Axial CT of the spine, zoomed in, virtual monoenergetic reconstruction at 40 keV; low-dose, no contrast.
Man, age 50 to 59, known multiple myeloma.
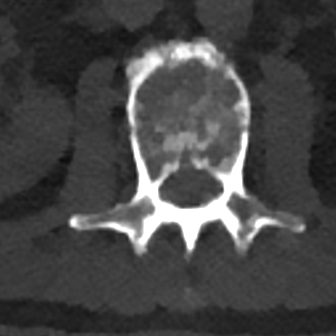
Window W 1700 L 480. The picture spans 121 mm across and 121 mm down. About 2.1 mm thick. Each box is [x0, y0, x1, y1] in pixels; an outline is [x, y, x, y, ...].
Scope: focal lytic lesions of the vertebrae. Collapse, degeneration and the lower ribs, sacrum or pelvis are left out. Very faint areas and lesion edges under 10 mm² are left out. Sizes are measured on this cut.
The slice lies in the lumbar spine.
The vertebra's cross-section is at [71, 42, 305, 253].
Recorded lesions:
Focal lytic lesion, 46 by 29 mm, in 2 parts (size of the first), outline [190, 61, 198, 61, 209, 71, 218, 71, 231, 80, 239, 91, 239, 98, 227, 107, 221, 88, 211, 83, 209, 76, 205, 77, 207, 88, 197, 98, 184, 86, 163, 95, 157, 104, 170, 109, 161, 118, 152, 120, 155, 131, 162, 133, 162, 141, 152, 154, 162, 151, 171, 153, 173, 158, 167, 160, 160, 167, 159, 175, 152, 179, 139, 150, 137, 130, 142, 120, 137, 115, 145, 105, 137, 99, 137, 91, 156, 69, 172, 73] and outline [231, 124, 239, 128, 239, 148, 230, 155, 225, 155, 217, 165, 211, 165, 211, 160, 207, 156, 200, 157, 198, 154, 207, 150, 211, 143, 223, 142, 229, 136]. Focal lytic lesion, 6 by 3 mm, at [182, 149, 191, 166].
Summary: two focal lytic lesions. The largest measures 46 by 29 mm.